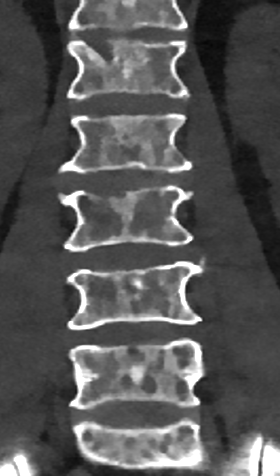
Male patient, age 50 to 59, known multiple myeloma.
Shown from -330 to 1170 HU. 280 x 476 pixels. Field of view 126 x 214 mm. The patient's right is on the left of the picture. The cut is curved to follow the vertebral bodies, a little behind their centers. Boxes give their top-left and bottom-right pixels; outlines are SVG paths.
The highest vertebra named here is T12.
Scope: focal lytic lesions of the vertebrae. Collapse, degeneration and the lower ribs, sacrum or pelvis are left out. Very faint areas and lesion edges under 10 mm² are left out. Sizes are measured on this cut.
Spine CT, coronal reformat, monoenergetic 40 keV image; non-contrast, dual-layer spectral CT.
Vertebrae in view: T12 to L5.
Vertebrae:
T12: x1=69 y1=0 x2=186 y2=29; L1: x1=67 y1=40 x2=188 y2=98; L2: x1=61 y1=113 x2=191 y2=172; L3: x1=59 y1=187 x2=191 y2=250; L4: x1=67 y1=262 x2=203 y2=328; L5: x1=69 y1=340 x2=203 y2=408
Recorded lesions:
- Partly shown lytic lesion, at x1=78 y1=0 x2=103 y2=24.
- 10 x 6 mm lytic lesion, at x1=85 y1=70 x2=102 y2=88.
- 17 x 13 mm lytic lesion, at x1=147 y1=47 x2=177 y2=80.
- 5 x 3 mm lytic lesion, at x1=170 y1=85 x2=178 y2=93.
- 21 x 11 mm lytic lesion, in 4 parts (size of the first), x1=78 y1=122 x2=104 y2=166, x1=155 y1=143 x2=167 y2=165, x1=156 y1=124 x2=165 y2=132 and x1=173 y1=154 x2=182 y2=163.
- 8 x 6 mm lytic lesion, at x1=123 y1=146 x2=138 y2=159.
- 28 x 17 mm lytic lesion, in 2 parts (size of the first), outline M149 192H157L161 197L166 192H176L178 196L172 201L169 214L165 217V222L161 227V235H148L145 230L131 233L130 224L134 219L135 206Z and x1=80 y1=196 x2=121 y2=238.
- 5 x 3 mm lytic lesion, at x1=174 y1=233 x2=184 y2=239.
- 15 x 12 mm lytic lesion, in 5 parts (size of the first), x1=88 y1=277 x2=114 y2=304, outline M144 276H152L165 294L152 292L150 294L152 300L142 301L141 296L149 288L143 279Z, x1=124 y1=280 x2=136 y2=293, x1=171 y1=268 x2=179 y2=281 and x1=173 y1=305 x2=180 y2=317.
- 10 x 7 mm lytic lesion, in 6 parts (size of the first), x1=173 y1=346 x2=188 y2=366, x1=141 y1=376 x2=155 y2=392, x1=175 y1=379 x2=186 y2=400, x1=130 y1=353 x2=144 y2=360, x1=120 y1=375 x2=131 y2=384 and x1=147 y1=366 x2=161 y2=371.